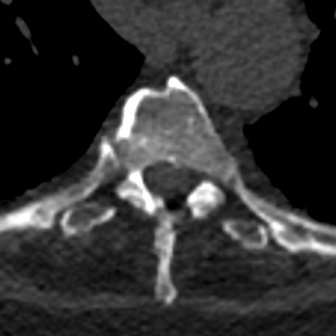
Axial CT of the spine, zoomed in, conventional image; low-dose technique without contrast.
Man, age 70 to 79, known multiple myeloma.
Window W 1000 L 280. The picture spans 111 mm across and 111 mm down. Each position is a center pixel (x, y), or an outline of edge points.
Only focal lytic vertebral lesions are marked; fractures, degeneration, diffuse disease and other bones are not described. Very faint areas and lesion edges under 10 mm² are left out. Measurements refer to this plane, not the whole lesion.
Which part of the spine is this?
The slice lies in the thoracic spine.
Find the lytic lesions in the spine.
No lytic lesion is recorded on this cut.